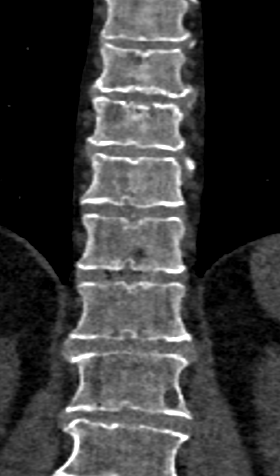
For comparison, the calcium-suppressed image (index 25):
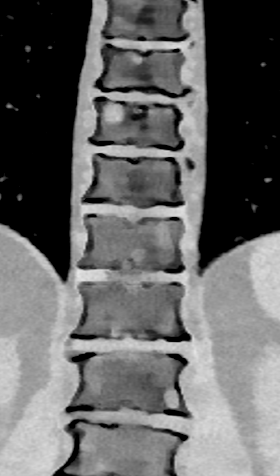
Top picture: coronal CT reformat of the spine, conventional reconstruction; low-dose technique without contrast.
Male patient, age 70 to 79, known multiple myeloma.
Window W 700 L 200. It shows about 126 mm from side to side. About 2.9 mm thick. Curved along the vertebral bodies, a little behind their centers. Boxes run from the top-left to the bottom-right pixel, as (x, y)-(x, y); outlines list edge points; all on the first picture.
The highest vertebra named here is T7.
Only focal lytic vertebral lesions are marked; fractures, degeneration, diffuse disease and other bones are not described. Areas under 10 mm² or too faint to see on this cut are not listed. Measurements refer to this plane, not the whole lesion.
Levels shown: T7 to L2.
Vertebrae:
T7: (101, 0)-(189, 41)
T8: (95, 45)-(190, 97)
T9: (88, 96)-(184, 151)
T10: (81, 153)-(184, 207)
T11: (77, 213)-(184, 272)
T12: (70, 282)-(191, 340)
L1: (66, 352)-(191, 417)
L2: (53, 419)-(186, 475)
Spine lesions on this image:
| Label | Size on this cut | Position |
|---|---|---|
| osteolytic lesion | 7 x 4 mm | (130, 52)-(141, 64) |
| osteolytic lesion | 8 x 7 mm | (105, 105)-(121, 120) |
| osteolytic lesion | 4 x 4 mm | (135, 250)-(143, 258) |
| osteolytic lesion | 10 x 5 mm | (90, 377)-(101, 397) |
| osteolytic lesion | 10 x 7 mm | (164, 386)-(178, 407) |